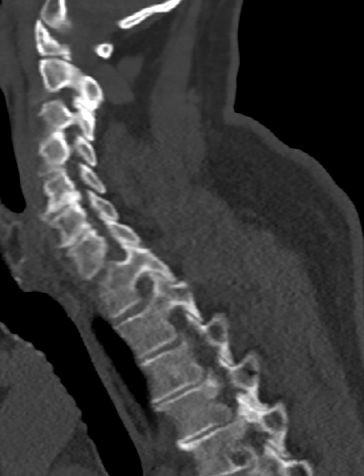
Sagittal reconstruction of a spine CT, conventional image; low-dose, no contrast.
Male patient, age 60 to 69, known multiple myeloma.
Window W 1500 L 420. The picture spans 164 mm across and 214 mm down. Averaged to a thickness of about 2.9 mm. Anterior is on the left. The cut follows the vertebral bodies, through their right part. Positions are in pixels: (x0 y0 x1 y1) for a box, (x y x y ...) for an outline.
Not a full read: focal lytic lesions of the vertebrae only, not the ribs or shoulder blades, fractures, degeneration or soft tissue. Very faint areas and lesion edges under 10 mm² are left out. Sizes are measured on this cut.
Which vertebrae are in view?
Levels shown: C1 to T6.
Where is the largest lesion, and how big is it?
- 9 by 5 mm lytic lesion, at (228 452 246 463).